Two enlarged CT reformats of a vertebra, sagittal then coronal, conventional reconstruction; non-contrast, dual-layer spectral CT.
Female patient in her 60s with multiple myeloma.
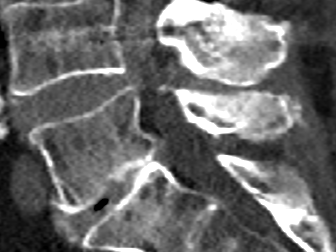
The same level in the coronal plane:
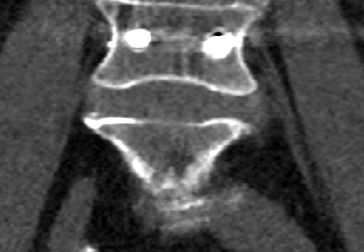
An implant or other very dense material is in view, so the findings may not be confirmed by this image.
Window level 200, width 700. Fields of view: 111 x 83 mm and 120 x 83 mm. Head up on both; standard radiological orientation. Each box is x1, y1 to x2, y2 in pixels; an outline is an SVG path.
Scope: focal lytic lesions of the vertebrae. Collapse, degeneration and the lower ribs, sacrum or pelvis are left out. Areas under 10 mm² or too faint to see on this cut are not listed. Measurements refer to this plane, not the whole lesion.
The pictures show the lumbar spine.
Centered on L5. Also in view: L4.
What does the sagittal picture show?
[{"label": "osteolytic lesion", "size": "6 by 4 mm", "location": "x1=46 y1=57 x2=57 y2=74"},
{"label": "osteolytic lesion", "size": "12 by 4 mm", "location": "outline M47 138L54 142L62 154L66 165L65 170H55V163L46 147Z"}]
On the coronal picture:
[{"label": "osteolytic lesion", "size": "5 by 3 mm", "location": "x1=121 y1=5 x2=130 y2=18"},
{"label": "osteolytic lesion", "size": "10 by 8 mm", "location": "outline M171 148L185 151L194 159L180 173H176L171 166H168L164 158L165 152Z", "density": "attenuation near 10 HU"}]
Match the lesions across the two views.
The lesion at x1=46 y1=138 x2=66 y2=171 (sagittal) is the one at x1=164 y1=148 x2=194 y2=173 (coronal): 7 mm front to back, 10 mm side to side, 11 mm tall.